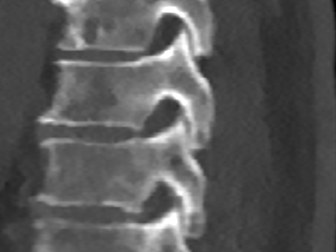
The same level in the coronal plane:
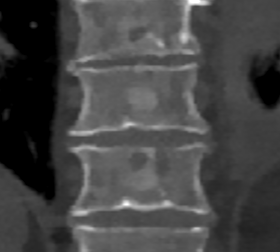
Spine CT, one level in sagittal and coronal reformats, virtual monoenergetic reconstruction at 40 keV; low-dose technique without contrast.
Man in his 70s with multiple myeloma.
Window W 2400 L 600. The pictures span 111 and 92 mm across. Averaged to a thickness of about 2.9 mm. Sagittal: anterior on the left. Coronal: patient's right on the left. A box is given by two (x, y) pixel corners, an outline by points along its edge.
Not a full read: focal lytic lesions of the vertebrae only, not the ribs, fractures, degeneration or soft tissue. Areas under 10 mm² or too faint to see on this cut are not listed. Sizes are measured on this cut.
The pictures show the thoracic spine.
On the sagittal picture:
Focal osteolytic lesion, 8 mm, at (85, 18)-(99, 42).
Focal osteolytic lesion, 11 mm, at (91, 75)-(113, 104).
Focal osteolytic lesion, 7 mm, at (53, 232)-(73, 242).
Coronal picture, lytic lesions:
Focal osteolytic lesion, 10 mm, at (170, 79)-(183, 107).
Focal osteolytic lesion, 5 mm, seen as 2 separate areas, of which the first was measured, (83, 193)-(95, 206) and (90, 178)-(104, 186).
Focal osteolytic lesion, 6 mm, at (129, 153)-(145, 170).
Focal osteolytic lesion, 7 mm, at (157, 154)-(169, 175).
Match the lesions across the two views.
The lesion at (91, 75)-(113, 104) (sagittal) is the one at (170, 79)-(183, 107) (coronal): 7 mm front to back, 4 mm side to side, 10 mm tall.